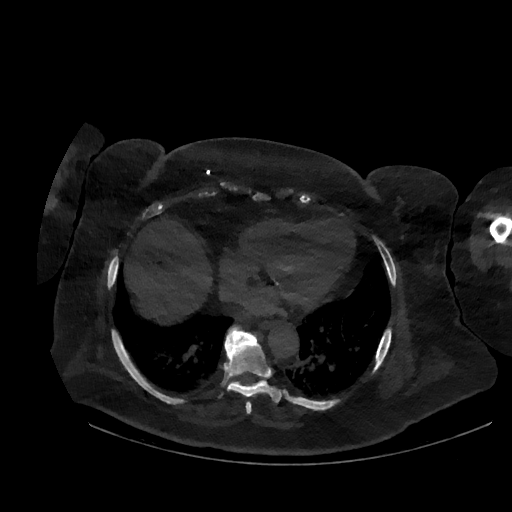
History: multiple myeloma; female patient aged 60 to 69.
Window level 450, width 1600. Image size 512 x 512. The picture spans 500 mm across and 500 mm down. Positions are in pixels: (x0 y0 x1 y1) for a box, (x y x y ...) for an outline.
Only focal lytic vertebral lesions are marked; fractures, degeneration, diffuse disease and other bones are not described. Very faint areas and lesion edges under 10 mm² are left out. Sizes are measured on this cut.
CT, axial slice, full field of view, virtual monoenergetic reconstruction at 40 keV; non-contrast, dual-layer spectral CT.
The slice lies in the thoracic spine.
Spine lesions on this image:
No lytic lesion is recorded on this cut.